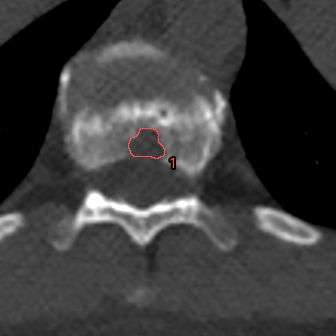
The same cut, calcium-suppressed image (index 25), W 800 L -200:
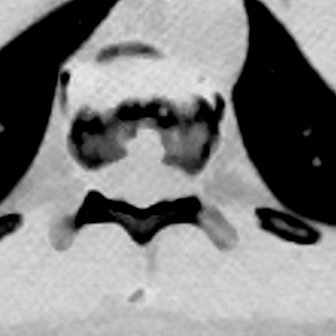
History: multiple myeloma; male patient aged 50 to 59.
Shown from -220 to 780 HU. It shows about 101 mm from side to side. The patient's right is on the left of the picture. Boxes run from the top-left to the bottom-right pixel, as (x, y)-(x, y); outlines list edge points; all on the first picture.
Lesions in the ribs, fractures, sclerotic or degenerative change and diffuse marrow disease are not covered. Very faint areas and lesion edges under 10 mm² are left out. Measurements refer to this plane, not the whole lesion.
First image: axial CT of the spine, zoomed in, virtual monoenergetic reconstruction at 80 keV; low-dose technique without contrast.
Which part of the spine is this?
Thoracic spine.
Level: T11.
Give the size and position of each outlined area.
1. 11 by 8 mm lytic lesion, at (129, 129)-(163, 157).